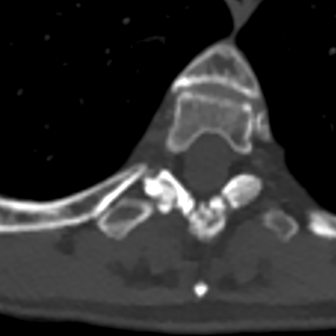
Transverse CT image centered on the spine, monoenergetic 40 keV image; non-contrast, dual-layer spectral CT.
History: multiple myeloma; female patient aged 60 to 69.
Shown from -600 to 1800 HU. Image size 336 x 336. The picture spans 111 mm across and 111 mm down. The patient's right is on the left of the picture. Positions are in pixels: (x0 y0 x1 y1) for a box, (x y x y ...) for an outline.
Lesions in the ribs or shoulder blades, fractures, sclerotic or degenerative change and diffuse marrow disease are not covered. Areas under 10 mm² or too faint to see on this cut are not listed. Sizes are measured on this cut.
Region: thoracic spine.
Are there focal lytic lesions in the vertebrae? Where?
Focal lytic lesion, 1.0 x 0.6 cm, at (207 54 235 73).
Total: one focal lytic lesion.